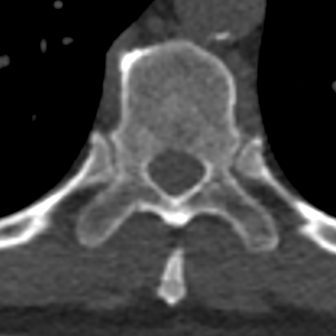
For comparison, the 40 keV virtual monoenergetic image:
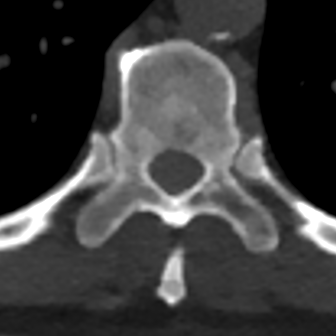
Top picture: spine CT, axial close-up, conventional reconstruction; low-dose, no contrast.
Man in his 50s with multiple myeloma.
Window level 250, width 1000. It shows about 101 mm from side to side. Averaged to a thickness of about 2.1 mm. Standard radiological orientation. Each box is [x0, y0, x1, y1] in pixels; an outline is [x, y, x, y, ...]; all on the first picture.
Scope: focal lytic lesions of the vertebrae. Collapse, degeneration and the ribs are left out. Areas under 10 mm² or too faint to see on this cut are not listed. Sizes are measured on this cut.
The slice lies in the thoracic spine.
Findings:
| Label | Size on this cut | Position |
|---|---|---|
| lytic lesion | 11 by 5 mm, about 30 HU inside | [217, 189, 248, 217] |